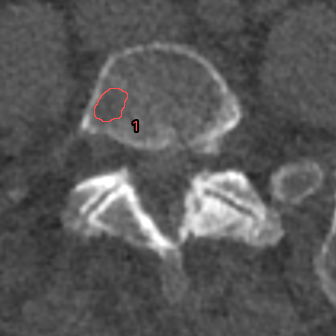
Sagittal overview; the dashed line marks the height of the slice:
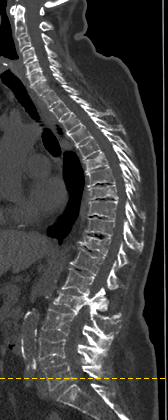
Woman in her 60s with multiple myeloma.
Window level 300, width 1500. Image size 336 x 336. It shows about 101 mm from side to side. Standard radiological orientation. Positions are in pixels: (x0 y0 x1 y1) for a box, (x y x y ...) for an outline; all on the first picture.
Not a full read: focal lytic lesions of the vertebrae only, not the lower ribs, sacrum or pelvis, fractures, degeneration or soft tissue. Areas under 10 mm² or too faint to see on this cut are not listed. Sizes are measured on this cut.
Top picture: transverse CT image centered on the spine, standard (polyenergetic) image; unenhanced low-dose dual-energy scan.
Level: L5.
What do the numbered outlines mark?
1. Lytic lesion, 1.1 x 0.8 cm, at (95 89 126 120); mean about 60 HU.